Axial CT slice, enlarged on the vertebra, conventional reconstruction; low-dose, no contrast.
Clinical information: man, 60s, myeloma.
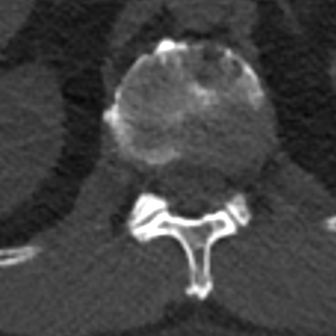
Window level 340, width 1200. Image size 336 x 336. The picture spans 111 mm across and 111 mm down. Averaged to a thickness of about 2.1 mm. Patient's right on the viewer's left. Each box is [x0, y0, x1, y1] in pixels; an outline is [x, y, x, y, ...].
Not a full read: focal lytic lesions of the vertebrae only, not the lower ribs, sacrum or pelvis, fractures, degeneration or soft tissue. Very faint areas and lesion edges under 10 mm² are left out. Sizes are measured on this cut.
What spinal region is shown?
The slice lies in the thoracic and lumbar spine.
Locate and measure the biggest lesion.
No focal lytic lesion is marked on this image.